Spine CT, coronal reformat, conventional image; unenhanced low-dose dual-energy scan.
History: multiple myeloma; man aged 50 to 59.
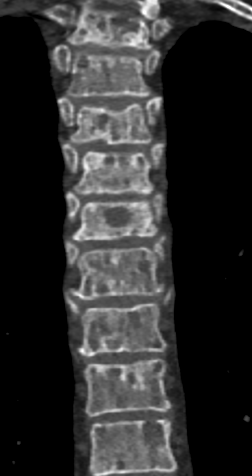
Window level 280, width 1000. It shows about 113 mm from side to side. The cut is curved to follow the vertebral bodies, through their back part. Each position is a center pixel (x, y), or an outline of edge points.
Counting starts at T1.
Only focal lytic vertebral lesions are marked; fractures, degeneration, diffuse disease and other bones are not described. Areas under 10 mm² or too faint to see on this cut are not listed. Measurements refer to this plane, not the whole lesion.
Levels shown: T1 to T10.
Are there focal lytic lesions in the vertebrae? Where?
Osteolytic lesion, 4 by 3 mm, at center (100, 25).
Osteolytic lesion, partly visible, at center (126, 12).
Osteolytic lesion, 6 by 6 mm, at center (83, 62).
Osteolytic lesion, 7 by 3 mm, at center (104, 68).
Osteolytic lesion, 7 by 7 mm, at center (100, 121).
Osteolytic lesion, 7 by 3 mm, at center (114, 132).
Osteolytic lesion, 7 by 3 mm, at center (135, 129).
Osteolytic lesion, 4 by 3 mm, at center (109, 160).
Osteolytic lesion, 15 by 9 mm, at center (114, 217).
Osteolytic lesion, 8 by 2 mm, at center (88, 286).
Osteolytic lesion, 6 by 5 mm, at center (102, 286).
Osteolytic lesion, 10 by 6 mm, at center (144, 264).
Osteolytic lesion, 15 by 9 mm, outline (99, 318) (102, 318) (109, 331) (106, 334) (102, 334) (99, 328) (96, 329) (98, 332) (96, 335) (98, 348) (93, 350) (88, 342) (90, 324).
Osteolytic lesion, 6 by 3 mm, at center (114, 343).
Osteolytic lesion, 8 by 6 mm, at center (133, 319).
Osteolytic lesion, 5 by 3 mm, at center (154, 343).
Osteolytic lesion, 12 by 5 mm, seen as 4 separate areas, of which the first was measured, center (154, 392), center (121, 401), center (157, 367) and center (131, 377).
Osteolytic lesion, 5 by 4 mm, at center (99, 432).
Osteolytic lesion, 4 by 3 mm, at center (120, 464).
Osteolytic lesion, 13 by 10 mm, at center (152, 434).